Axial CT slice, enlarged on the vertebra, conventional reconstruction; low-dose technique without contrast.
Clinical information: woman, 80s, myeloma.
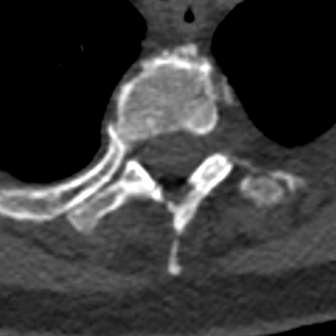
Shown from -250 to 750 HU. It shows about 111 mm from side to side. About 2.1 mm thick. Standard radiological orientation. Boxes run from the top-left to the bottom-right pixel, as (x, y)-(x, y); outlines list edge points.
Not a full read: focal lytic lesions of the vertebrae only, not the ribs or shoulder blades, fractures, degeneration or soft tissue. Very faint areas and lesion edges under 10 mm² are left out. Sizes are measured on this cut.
Thoracic spine.
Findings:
No lytic lesion is recorded on this cut.